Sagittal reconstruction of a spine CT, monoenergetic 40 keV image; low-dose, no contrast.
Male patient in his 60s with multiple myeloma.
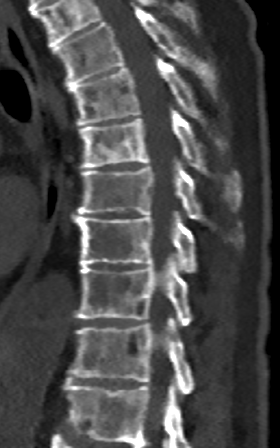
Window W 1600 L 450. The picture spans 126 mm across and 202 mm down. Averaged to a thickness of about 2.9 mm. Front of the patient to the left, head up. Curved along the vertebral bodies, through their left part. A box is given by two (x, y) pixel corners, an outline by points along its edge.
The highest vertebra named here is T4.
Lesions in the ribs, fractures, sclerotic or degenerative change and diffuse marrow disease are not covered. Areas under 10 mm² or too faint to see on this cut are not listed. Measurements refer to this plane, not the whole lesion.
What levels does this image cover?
The image shows T4 to L1.
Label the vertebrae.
T4: (32, 0)-(196, 46)
T5: (54, 4)-(216, 94)
T6: (68, 59)-(223, 148)
T7: (81, 112)-(240, 199)
T8: (78, 161)-(201, 219)
T9: (76, 213)-(196, 272)
T10: (76, 259)-(191, 325)
T11: (70, 319)-(195, 393)
T12: (64, 381)-(190, 447)
L1: (52, 434)-(69, 447)
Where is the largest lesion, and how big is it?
19 by 14 mm focal osteolytic lesion, at (91, 224)-(132, 257).
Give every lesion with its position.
- 9 by 4 mm focal osteolytic lesion, at (59, 10)-(71, 25).
- 5 by 2 mm focal osteolytic lesion, at (79, 55)-(84, 65).
- 6 by 4 mm focal osteolytic lesion, at (85, 107)-(95, 117).
- 8 by 2 mm focal osteolytic lesion, at (105, 198)-(121, 203).
- 19 by 14 mm focal osteolytic lesion, at (91, 224)-(132, 257).
- 16 by 9 mm focal osteolytic lesion, in 2 parts (size of the first), (89, 275)-(108, 310) and (116, 276)-(130, 293).
- 6 by 3 mm focal osteolytic lesion, at (137, 302)-(143, 314).
- 6 by 4 mm focal osteolytic lesion, at (128, 342)-(136, 355).
- 5 by 4 mm focal osteolytic lesion, at (80, 420)-(90, 430).